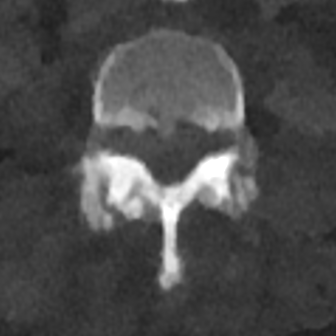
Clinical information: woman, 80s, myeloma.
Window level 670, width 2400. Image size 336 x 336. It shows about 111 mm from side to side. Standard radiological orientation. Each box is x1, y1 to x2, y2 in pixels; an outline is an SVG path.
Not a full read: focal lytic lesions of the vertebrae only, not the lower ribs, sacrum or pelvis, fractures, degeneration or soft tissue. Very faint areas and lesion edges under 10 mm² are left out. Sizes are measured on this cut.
Axial CT of the spine, zoomed in, 40 keV virtual monoenergetic image; non-contrast, dual-layer spectral CT.
The slice lies in the lumbar spine.
The vertebra's cross-section is at x1=81 y1=30 x2=251 y2=288.
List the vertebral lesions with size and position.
No lytic lesion was outlined on this cut.